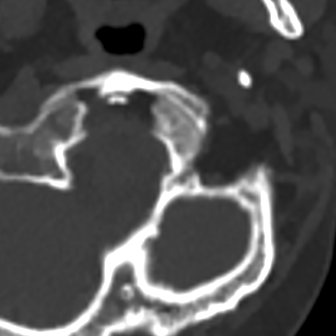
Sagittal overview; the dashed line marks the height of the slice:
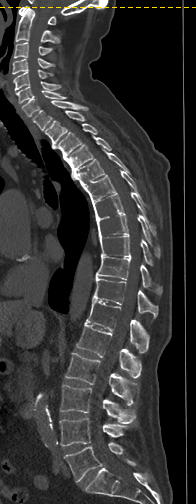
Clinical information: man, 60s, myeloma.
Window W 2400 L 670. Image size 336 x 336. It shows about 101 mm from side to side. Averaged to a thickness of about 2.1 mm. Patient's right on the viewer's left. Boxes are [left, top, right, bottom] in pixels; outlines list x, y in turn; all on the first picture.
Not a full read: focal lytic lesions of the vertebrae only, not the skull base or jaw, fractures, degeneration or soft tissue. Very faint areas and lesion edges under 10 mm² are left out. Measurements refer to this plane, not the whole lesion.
Top picture: axial CT of the spine, zoomed in, monoenergetic 40 keV image; low-dose technique without contrast.
The slice passes through C1.
Lesions:
No focal lytic lesion is marked on this image.